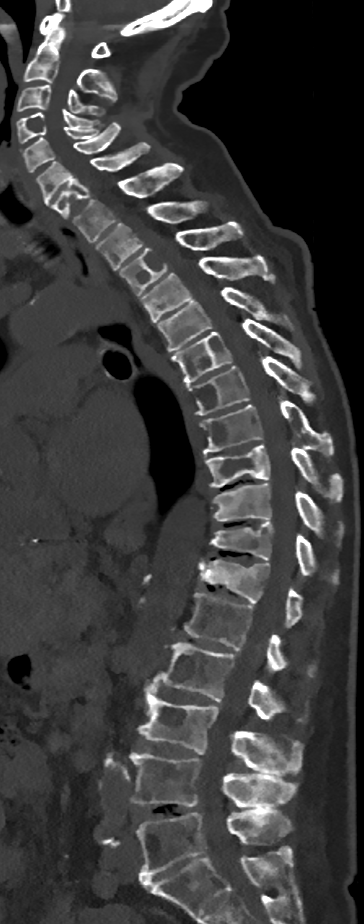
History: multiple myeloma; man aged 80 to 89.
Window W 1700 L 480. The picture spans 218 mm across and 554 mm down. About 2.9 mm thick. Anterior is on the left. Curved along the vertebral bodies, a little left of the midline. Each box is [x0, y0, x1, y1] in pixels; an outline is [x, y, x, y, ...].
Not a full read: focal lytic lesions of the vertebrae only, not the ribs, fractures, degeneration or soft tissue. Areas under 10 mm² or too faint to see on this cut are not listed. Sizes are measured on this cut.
Sagittal CT reformat of the spine, virtual monoenergetic reconstruction at 40 keV; low-dose, no contrast.
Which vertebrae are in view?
Levels shown: C1 to L5.
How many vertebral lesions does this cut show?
20 lytic lesions.
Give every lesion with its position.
0.7 x 0.4 cm lytic lesion, at [41, 91, 47, 101].
1.1 x 1.0 cm lytic lesion, at [26, 116, 44, 132].
0.5 x 0.5 cm lytic lesion, at [45, 184, 53, 191].
1.2 x 0.6 cm lytic lesion, in 2 parts (size of the first), [59, 194, 76, 209] and [71, 185, 85, 194].
0.5 x 0.3 cm lytic lesion, at [113, 254, 118, 262].
0.8 x 0.8 cm lytic lesion, at [136, 270, 149, 283].
1.3 x 1.0 cm lytic lesion, at [144, 252, 162, 270].
1.8 x 1.3 cm lytic lesion, at [183, 355, 211, 376].
1.1 x 0.7 cm lytic lesion, at [209, 336, 222, 351].
1.7 x 1.2 cm lytic lesion, at [194, 384, 216, 410].
1.1 x 0.4 cm lytic lesion, at [234, 372, 243, 387].
1.5 x 1.2 cm lytic lesion, at [207, 422, 226, 443].
0.6 x 0.3 cm lytic lesion, at [251, 415, 256, 423].
2.1 x 1.1 cm lytic lesion, at [220, 458, 253, 476].
0.5 x 0.3 cm lytic lesion, at [201, 619, 205, 626].
2.5 x 1.6 cm lytic lesion, at [170, 654, 205, 683].
1.8 x 1.3 cm lytic lesion, at [158, 706, 185, 727].
0.4 x 0.3 cm lytic lesion, at [143, 795, 149, 799].
1.4 x 0.9 cm lytic lesion, at [145, 834, 159, 856].
0.4 x 0.4 cm lytic lesion, at [187, 836, 193, 842].